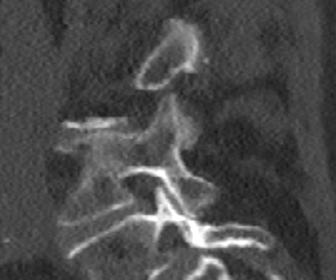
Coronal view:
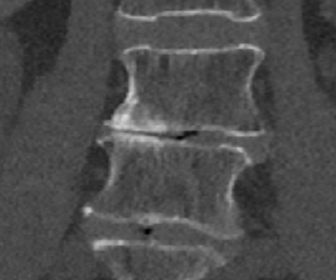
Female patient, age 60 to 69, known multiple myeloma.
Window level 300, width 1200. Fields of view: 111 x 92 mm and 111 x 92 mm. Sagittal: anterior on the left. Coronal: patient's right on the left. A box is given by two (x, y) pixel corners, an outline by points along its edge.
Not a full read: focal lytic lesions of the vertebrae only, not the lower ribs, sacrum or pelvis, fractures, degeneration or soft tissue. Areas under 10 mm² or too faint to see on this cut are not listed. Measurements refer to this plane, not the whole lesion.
Sagittal and coronal CT close-ups of one vertebra, monoenergetic 80 keV image; non-contrast, dual-layer spectral CT.
The pictures show the lumbar spine.
The pictures are centered on L4. Also in view: L2, L3 and L5.
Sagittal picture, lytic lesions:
| Finding | Size | Location |
|---|---|---|
| focal lytic lesion | 4 mm | (78, 144)-(89, 154) |
| focal lytic lesion | 6 mm | (108, 242)-(125, 258) |
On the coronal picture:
| Label | Size on this cut | Position |
|---|---|---|
| focal lytic lesion | 7 mm | (136, 54)-(148, 75) |
| focal lytic lesion | 9 mm | (152, 57)-(168, 83) |